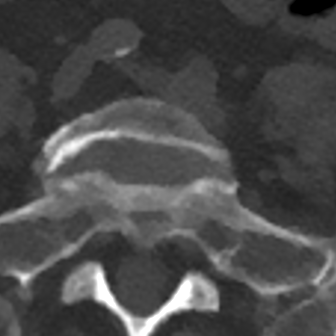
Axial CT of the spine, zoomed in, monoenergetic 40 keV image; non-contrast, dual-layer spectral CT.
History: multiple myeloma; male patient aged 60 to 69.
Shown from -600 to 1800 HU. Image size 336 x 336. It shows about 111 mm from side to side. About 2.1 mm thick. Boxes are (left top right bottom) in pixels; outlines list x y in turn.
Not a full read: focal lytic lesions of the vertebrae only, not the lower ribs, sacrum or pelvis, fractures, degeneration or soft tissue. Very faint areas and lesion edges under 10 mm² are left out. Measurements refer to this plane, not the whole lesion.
Lumbar spine.
The slice passes through L5.
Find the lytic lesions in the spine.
No lytic lesion is recorded on this cut.